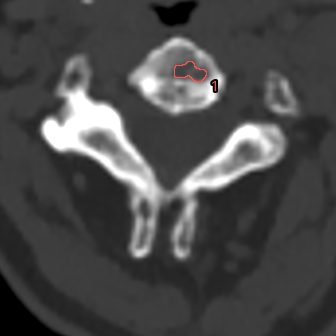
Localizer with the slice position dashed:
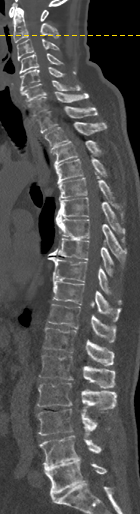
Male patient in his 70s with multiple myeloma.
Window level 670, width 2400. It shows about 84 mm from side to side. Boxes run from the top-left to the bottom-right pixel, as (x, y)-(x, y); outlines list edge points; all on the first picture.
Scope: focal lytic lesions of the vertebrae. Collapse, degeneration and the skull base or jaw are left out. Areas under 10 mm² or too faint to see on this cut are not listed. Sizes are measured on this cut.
First image: transverse CT image centered on the spine, virtual monoenergetic reconstruction at 40 keV; low-dose, no contrast.
The slice passes through C2.
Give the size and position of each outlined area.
1. Focal lytic lesion, 0.8 x 0.4 cm, at (175, 62)-(205, 80).